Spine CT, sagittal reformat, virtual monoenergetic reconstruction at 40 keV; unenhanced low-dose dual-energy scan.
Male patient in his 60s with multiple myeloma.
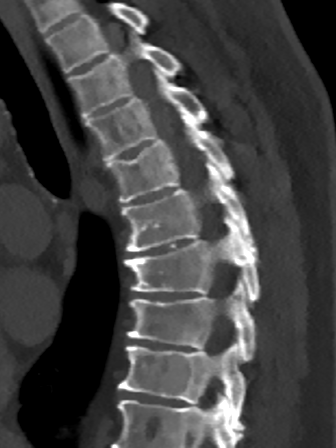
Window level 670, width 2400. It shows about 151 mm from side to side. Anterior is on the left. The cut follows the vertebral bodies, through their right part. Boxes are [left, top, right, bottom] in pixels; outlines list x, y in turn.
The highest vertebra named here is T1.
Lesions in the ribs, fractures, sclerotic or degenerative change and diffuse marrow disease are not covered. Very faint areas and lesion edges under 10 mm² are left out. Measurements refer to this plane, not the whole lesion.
The image shows T1 to T10.
Vertebrae:
T1: [25, 0, 78, 31]
T2: [46, 3, 147, 71]
T3: [68, 35, 180, 117]
T4: [85, 74, 208, 159]
T5: [107, 120, 234, 202]
T6: [122, 164, 256, 251]
T7: [125, 219, 260, 302]
T8: [129, 283, 256, 360]
T9: [118, 344, 245, 428]
T10: [111, 396, 240, 447]
Findings:
| Finding | Size | Location |
|---|---|---|
| lytic lesion | 1.2 x 0.5 cm | [109, 116, 121, 142] |
| lytic lesion | 1.2 x 0.6 cm | [146, 417, 160, 441] |
| lytic lesion | 0.7 x 0.3 cm | [187, 432, 193, 446] |